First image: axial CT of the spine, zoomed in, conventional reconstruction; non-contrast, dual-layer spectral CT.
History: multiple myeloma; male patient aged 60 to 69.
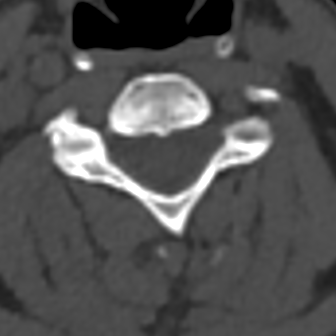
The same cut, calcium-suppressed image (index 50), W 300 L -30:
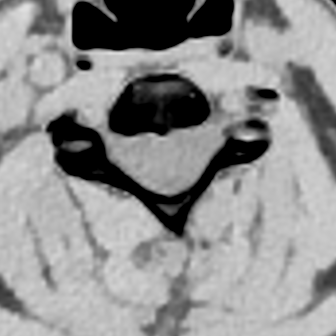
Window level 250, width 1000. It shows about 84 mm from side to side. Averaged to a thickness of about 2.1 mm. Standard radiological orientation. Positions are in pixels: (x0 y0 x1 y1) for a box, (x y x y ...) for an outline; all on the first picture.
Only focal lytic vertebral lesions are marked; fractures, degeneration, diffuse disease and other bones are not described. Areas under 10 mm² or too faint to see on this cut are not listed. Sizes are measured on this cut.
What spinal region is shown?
Cervical spine.
Levels in the slice: C4 and C5.
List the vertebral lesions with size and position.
No focal lytic lesion is marked on this image.